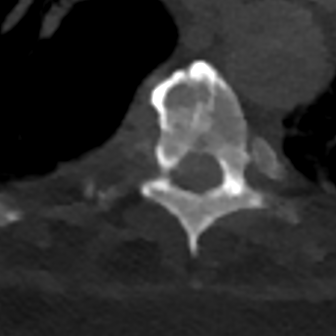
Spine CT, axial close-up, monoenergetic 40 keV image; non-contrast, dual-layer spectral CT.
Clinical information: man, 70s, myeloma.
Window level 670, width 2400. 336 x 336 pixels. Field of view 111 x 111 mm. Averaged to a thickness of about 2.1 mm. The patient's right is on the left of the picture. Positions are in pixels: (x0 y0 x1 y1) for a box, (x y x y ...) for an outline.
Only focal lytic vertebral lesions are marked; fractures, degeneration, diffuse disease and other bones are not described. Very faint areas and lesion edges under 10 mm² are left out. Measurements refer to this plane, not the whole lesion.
Region: thoracic spine.
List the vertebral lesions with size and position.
| Finding | Size | Location |
|---|---|---|
| focal lytic lesion | 10 x 8 mm | (167 84 192 107) |